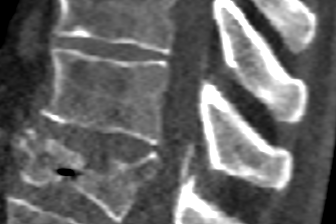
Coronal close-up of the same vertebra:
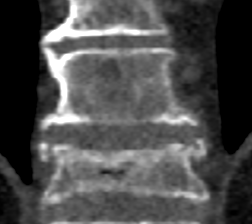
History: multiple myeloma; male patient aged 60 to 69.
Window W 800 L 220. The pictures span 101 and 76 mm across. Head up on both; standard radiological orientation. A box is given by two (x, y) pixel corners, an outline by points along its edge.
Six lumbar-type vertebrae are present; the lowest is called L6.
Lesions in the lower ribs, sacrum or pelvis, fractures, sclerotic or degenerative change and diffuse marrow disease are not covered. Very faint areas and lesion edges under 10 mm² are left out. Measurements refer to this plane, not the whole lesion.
Sagittal and coronal CT close-ups of one vertebra, conventional reconstruction; non-contrast, dual-layer spectral CT.
Region: thoracic and lumbar spine.
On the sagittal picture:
- Osteolytic lesion, 7 x 5 mm, at (71, 59)-(86, 80).
- Osteolytic lesion, 8 x 5 mm, at (106, 107)-(129, 126).
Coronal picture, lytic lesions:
Osteolytic lesion, 8 x 6 mm, at (96, 58)-(120, 79).
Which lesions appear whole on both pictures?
Sagittal (71, 59)-(86, 80) matches coronal (96, 58)-(120, 79); AP 5 mm, transverse 7 mm, craniocaudal 6 mm.